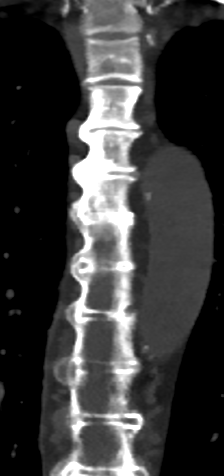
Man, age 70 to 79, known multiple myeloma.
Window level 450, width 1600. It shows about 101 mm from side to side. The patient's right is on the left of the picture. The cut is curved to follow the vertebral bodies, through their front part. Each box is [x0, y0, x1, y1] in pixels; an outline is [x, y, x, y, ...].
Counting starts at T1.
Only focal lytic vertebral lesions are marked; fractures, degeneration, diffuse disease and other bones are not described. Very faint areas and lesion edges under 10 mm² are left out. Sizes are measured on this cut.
Coronal CT reformat of the spine, monoenergetic 40 keV image; low-dose, no contrast.
The image shows T1 to T10.
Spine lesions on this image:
12 by 9 mm focal lytic lesion, at [92, 237, 114, 259]. Focal lytic lesion, 19 by 12 mm, at [86, 271, 113, 309]. Focal lytic lesion, 4 by 3 mm, at [125, 305, 133, 312]. 23 by 13 mm focal lytic lesion, at [84, 320, 113, 366]. 22 by 16 mm focal lytic lesion, at [79, 371, 115, 413]. 21 by 18 mm focal lytic lesion, at [79, 425, 119, 465].
Total: six focal lytic lesions.